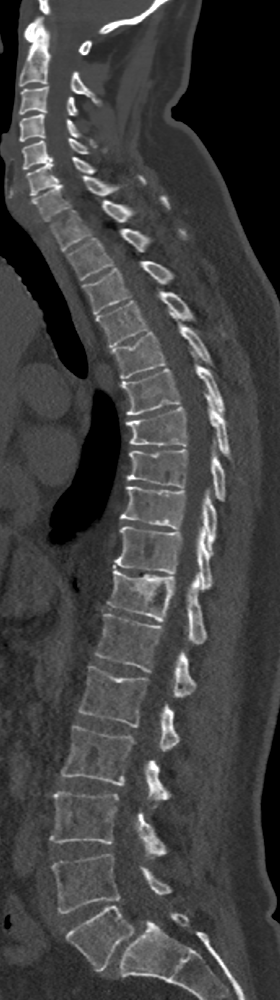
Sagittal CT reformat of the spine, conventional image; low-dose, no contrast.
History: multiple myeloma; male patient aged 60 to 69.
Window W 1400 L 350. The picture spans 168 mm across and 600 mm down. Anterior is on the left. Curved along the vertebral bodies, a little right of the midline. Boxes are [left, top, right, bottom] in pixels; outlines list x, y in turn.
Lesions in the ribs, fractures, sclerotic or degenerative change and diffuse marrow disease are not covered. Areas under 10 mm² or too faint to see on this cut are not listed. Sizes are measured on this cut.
Levels shown: C1 to L5.
Levels:
C1: [25, 17, 91, 54]; C2: [18, 24, 100, 104]; C3: [19, 86, 77, 115]; C4: [20, 114, 94, 143]; C5: [22, 139, 105, 169]; C6: [27, 157, 94, 195]; C7: [31, 176, 144, 221]; T1: [51, 198, 169, 250]; T2: [67, 229, 187, 279]; T3: [82, 261, 172, 313]; T4: [96, 291, 193, 346]; T5: [112, 325, 213, 377]; T6: [121, 366, 224, 414]; T7: [126, 394, 229, 456]; T8: [128, 442, 226, 500]; T9: [121, 486, 216, 548]; T10: [115, 526, 212, 589]; T11: [107, 570, 206, 644]; T12: [95, 614, 195, 697]; L1: [79, 666, 179, 751]; L2: [61, 726, 169, 804]; L3: [49, 792, 164, 858]; L4: [51, 854, 170, 912]; L5: [66, 906, 133, 971]
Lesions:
Osteolytic lesion, 7 mm, at [128, 311, 134, 320].
Osteolytic lesion, 6 mm, at [165, 471, 169, 481].
Osteolytic lesion, 13 mm, at [132, 491, 149, 511].
Osteolytic lesion, 11 mm, at [144, 540, 154, 558].
Osteolytic lesion, 14 mm, at [151, 585, 164, 608].
Osteolytic lesion, 9 mm, at [87, 747, 97, 761].
Osteolytic lesion, 6 mm, at [72, 815, 78, 824].
Osteolytic lesion, 4 mm, at [105, 883, 110, 889].